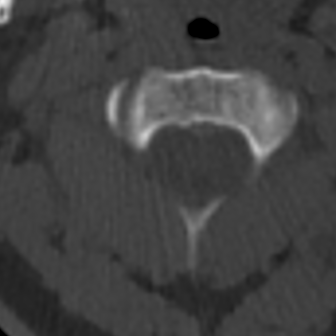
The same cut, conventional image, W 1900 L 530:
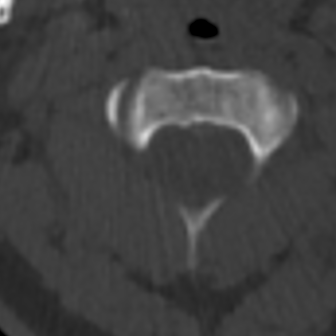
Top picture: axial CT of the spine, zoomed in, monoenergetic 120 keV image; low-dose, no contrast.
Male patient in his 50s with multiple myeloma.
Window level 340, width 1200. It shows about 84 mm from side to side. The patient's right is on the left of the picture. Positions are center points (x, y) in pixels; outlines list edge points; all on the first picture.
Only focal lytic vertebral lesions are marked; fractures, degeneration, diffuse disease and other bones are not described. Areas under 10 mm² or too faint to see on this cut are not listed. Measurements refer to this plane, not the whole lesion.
Levels in the slice: C1 and C2.
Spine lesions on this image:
No lytic lesion was outlined on this cut.